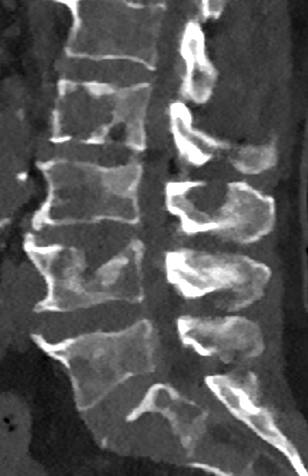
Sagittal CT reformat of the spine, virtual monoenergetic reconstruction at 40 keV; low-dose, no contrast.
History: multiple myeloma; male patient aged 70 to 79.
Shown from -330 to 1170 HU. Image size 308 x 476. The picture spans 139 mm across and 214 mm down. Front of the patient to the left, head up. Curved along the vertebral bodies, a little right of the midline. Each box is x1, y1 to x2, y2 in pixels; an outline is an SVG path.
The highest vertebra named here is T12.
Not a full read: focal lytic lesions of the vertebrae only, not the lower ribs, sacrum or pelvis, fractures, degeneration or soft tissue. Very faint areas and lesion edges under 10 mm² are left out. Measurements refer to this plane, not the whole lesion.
Levels shown: T12 to L5.
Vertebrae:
T12: x1=202 y1=0 x2=224 y2=17; L1: x1=59 y1=0 x2=216 y2=103; L2: x1=50 y1=79 x2=275 y2=171; L3: x1=33 y1=160 x2=273 y2=241; L4: x1=24 y1=233 x2=270 y2=311; L5: x1=33 y1=317 x2=262 y2=409
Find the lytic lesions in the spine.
- Focal lytic lesion, 5 x 3 mm, at x1=85 y1=39 x2=95 y2=46.
- Focal lytic lesion, 27 x 22 mm, seen as 2 separate areas, of which the first was measured, outline M79 86L94 98L107 95L114 102L110 123L101 124L85 138L79 135L72 136L61 130L59 104L66 94L75 91Z and x1=109 y1=123 x2=127 y2=142.
- Focal lytic lesion, 22 x 15 mm, at x1=50 y1=185 x2=94 y2=218.
- Focal lytic lesion, 14 x 8 mm, at x1=52 y1=252 x2=69 y2=281.
- Focal lytic lesion, 10 x 6 mm, at x1=81 y1=261 x2=99 y2=278.
- Focal lytic lesion, 17 x 8 mm, at x1=120 y1=259 x2=138 y2=296.
- Focal lytic lesion, 12 x 9 mm, seen as 2 separate areas, of which the first was measured, x1=70 y1=357 x2=94 y2=380 and x1=102 y1=368 x2=112 y2=379.